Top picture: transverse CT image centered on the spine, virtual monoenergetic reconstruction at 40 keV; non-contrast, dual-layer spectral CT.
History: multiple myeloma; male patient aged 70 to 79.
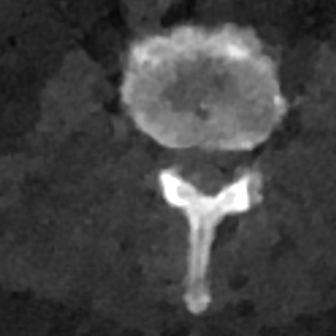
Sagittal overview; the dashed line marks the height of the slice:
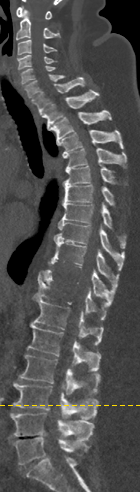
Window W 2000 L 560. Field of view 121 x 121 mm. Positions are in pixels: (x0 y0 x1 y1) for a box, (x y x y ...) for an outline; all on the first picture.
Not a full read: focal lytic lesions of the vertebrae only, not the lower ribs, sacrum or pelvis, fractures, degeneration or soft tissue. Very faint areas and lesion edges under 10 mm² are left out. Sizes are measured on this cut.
This is L3.
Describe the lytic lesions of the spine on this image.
No lytic lesion was outlined on this cut.